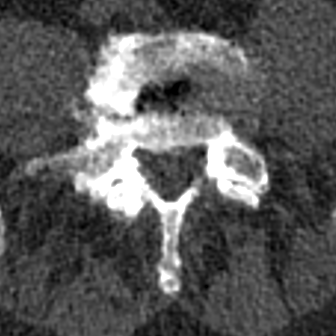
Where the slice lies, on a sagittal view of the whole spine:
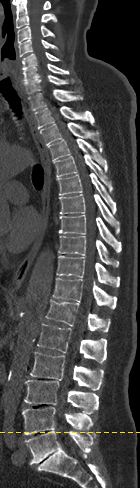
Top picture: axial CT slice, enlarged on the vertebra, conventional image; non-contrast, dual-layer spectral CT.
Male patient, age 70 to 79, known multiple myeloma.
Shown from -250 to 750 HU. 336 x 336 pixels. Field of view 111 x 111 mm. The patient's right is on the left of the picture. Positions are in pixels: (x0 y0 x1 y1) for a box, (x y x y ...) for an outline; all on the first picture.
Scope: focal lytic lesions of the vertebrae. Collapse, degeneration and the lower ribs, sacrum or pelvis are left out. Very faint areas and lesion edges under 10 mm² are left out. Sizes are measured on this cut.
Levels in the slice: L4 and L5.
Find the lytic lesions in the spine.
No lytic lesion is recorded on this cut.